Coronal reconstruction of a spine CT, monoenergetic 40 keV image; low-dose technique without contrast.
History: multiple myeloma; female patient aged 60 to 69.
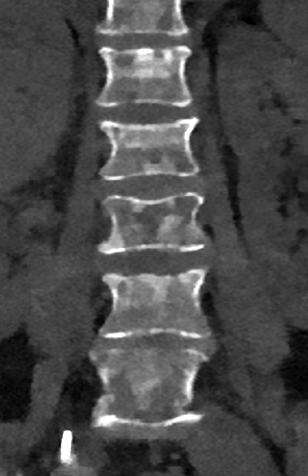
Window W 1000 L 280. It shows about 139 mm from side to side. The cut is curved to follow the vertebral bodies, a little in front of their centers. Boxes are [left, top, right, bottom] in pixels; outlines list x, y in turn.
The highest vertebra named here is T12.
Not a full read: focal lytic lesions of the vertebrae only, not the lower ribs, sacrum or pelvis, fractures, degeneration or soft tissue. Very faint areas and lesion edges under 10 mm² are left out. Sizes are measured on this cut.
Vertebrae in view: T12 to L5.
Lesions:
Lytic lesion, 8 x 6 mm, at [157, 14, 171, 30]. 8 x 5 mm lytic lesion, at [114, 55, 132, 66]. 7 x 6 mm lytic lesion, at [147, 148, 161, 163]. 11 x 7 mm lytic lesion, at [170, 150, 190, 171]. Lytic lesion, 37 x 18 mm, outline [185, 196, 194, 197, 197, 205, 191, 211, 190, 222, 183, 226, 181, 225, 182, 217, 174, 213, 154, 217, 158, 224, 158, 233, 153, 237, 144, 232, 142, 225, 136, 222, 133, 216, 130, 217, 130, 223, 136, 233, 132, 233, 129, 226, 118, 223, 115, 200, 122, 200, 134, 212, 141, 212, 146, 206, 161, 203, 166, 203, 168, 208, 172, 208, 176, 198]. Lytic lesion, 5 x 3 mm, at [118, 282, 125, 292].
Summary: six lytic lesions. Largest: 37 x 18 mm.